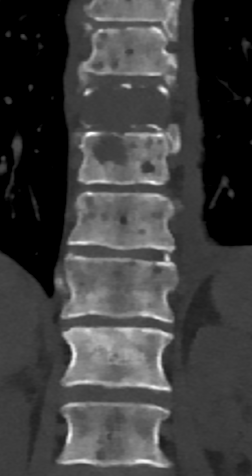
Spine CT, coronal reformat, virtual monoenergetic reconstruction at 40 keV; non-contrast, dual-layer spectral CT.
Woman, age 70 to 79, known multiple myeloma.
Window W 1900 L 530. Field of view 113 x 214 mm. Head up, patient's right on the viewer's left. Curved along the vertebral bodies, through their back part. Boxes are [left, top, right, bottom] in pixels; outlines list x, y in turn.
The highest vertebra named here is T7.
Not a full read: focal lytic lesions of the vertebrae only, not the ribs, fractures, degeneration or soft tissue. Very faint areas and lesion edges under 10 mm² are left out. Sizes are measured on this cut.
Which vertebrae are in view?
Levels shown: T7 to L2.
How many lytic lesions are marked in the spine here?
Four focal osteolytic lesions.
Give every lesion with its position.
- Focal osteolytic lesion, 7 x 3 mm, at [110, 54, 117, 69].
- Focal osteolytic lesion, 38 x 18 mm, outline [96, 83, 117, 83, 126, 89, 130, 89, 134, 84, 155, 84, 165, 99, 158, 111, 166, 119, 165, 125, 149, 122, 147, 113, 136, 107, 97, 111, 88, 103, 94, 90, 91, 86].
- Focal osteolytic lesion, 17 x 13 mm, at [92, 135, 126, 163].
- Focal osteolytic lesion, 7 x 5 mm, at [140, 161, 154, 171].